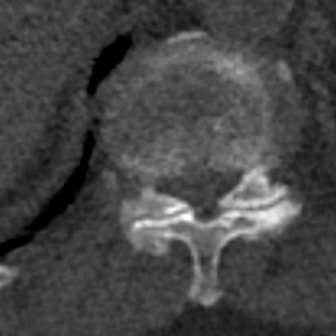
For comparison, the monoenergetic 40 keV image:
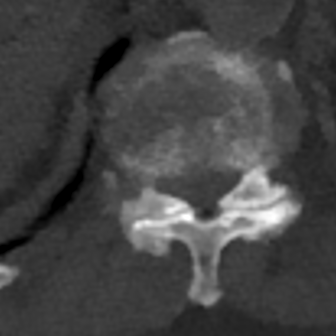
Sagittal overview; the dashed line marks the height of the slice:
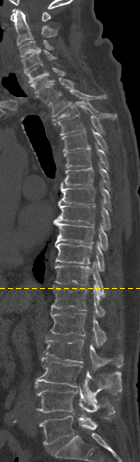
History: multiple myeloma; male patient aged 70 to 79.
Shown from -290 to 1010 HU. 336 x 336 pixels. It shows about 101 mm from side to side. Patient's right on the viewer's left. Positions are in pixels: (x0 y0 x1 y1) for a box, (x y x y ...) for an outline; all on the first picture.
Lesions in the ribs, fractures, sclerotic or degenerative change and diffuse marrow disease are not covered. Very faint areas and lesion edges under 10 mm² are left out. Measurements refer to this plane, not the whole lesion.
Top picture: transverse CT image centered on the spine, standard (polyenergetic) image; unenhanced low-dose dual-energy scan.
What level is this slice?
Levels in the slice: T11 and T12.
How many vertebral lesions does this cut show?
No lytic lesion was outlined on this cut.